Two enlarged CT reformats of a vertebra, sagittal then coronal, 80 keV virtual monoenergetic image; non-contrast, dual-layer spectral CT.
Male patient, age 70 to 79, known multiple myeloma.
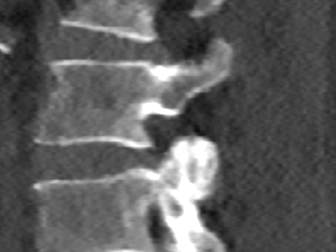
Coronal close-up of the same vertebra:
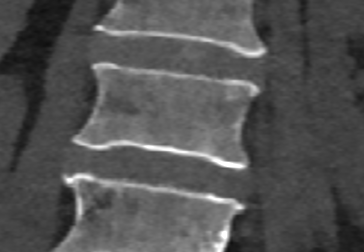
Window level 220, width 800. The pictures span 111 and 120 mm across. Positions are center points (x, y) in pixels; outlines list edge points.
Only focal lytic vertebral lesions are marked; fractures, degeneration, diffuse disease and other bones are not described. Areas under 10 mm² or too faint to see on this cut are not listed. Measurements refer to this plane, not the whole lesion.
Region: lumbar spine.
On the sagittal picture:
8 mm focal lytic lesion, at center (104, 101). 11 mm focal lytic lesion, outline (54, 190) (58, 190) (61, 194) (74, 195) (78, 212) (76, 215) (64, 209) (62, 199) (52, 197).
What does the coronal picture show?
14 mm focal lytic lesion, at center (120, 103). Focal lytic lesion, 14 mm, outline (108, 190) (113, 192) (113, 206) (96, 210) (96, 215) (101, 219) (98, 225) (95, 219) (86, 222) (85, 210) (94, 204) (94, 199) (100, 198).
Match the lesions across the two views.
The lesion at center (104, 101) (sagittal) is the one at center (120, 103) (coronal): 8 mm front to back, 13 mm side to side, 8 mm tall.
Sagittal center (65, 202) matches coronal center (99, 207); AP 9 mm, transverse 9 mm, craniocaudal 12 mm.